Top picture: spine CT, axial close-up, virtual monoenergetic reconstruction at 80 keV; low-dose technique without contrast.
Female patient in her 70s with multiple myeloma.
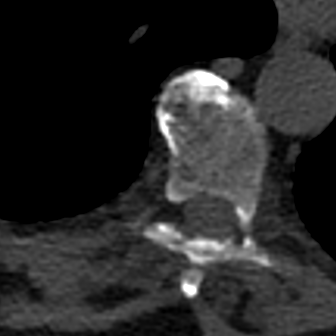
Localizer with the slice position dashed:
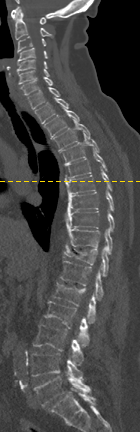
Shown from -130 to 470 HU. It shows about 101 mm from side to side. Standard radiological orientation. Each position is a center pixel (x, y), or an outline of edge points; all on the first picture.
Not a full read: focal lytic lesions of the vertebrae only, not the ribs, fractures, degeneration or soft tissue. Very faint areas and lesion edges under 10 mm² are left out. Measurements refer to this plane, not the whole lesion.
Levels in the slice: T6 and T7.
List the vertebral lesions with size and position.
| Finding | Size | Location |
|---|---|---|
| osteolytic lesion | 8 mm | center (180, 113) |